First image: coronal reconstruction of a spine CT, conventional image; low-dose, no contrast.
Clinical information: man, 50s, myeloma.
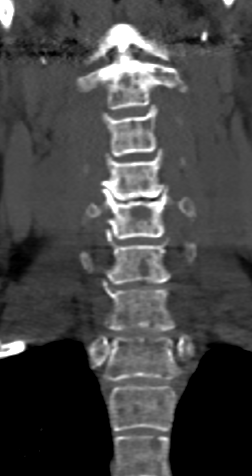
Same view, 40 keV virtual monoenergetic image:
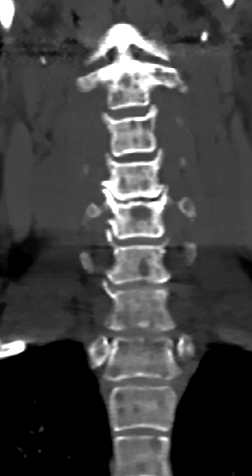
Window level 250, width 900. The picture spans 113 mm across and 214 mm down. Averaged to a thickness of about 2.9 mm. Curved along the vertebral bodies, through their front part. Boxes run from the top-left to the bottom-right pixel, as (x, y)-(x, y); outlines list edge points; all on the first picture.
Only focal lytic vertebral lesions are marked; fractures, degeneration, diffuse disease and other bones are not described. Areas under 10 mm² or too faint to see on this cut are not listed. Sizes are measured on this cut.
Vertebrae in view: C1 to T3.
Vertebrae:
C1: (91, 25)-(167, 59)
C2: (77, 49)-(185, 109)
C3: (103, 106)-(156, 155)
C4: (102, 156)-(165, 199)
C5: (86, 190)-(193, 237)
C6: (79, 233)-(195, 283)
C7: (106, 289)-(174, 329)
T1: (105, 337)-(178, 380)
T2: (110, 386)-(174, 430)
T3: (112, 435)-(171, 475)
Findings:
Osteolytic lesion, 5 x 3 mm, at (121, 74)-(128, 85). 5 x 3 mm osteolytic lesion, at (142, 120)-(150, 127). Osteolytic lesion, 10 x 6 mm, at (129, 207)-(150, 220). Osteolytic lesion, 8 x 4 mm, at (139, 259)-(148, 275). 8 x 5 mm osteolytic lesion, at (118, 311)-(131, 326). Osteolytic lesion, 6 x 5 mm, at (108, 366)-(120, 376). Osteolytic lesion, 4 x 3 mm, at (116, 394)-(122, 401). Osteolytic lesion, 5 x 3 mm, at (118, 408)-(124, 418). Osteolytic lesion, partly shown, at (118, 470)-(129, 475). Osteolytic lesion, 4 x 3 mm, at (136, 464)-(145, 471). 8 x 6 mm osteolytic lesion, at (149, 437)-(161, 453).
Total: eleven osteolytic lesions.